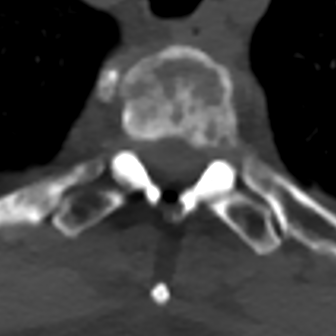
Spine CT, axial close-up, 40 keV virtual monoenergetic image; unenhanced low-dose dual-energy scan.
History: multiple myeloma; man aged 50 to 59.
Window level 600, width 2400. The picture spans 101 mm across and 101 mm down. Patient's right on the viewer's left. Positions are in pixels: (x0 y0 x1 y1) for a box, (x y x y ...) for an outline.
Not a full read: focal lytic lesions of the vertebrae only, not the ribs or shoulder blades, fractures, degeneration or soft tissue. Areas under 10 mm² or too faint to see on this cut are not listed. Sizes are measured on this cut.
Region: thoracic spine.
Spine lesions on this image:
[{"label": "lytic lesion", "size": "22 x 13 mm", "location": "seen as 3 separate areas, of which the first was measured, outline (186 59 202 65 206 71 216 73 222 88 217 105 206 105 204 98 193 92 194 81 179 76 172 79 175 93 171 98 167 98 163 82 157 78 154 69 167 61), (131 81 152 95) and (173 104 181 124)"}]